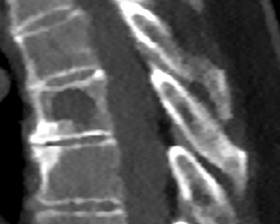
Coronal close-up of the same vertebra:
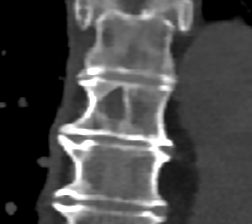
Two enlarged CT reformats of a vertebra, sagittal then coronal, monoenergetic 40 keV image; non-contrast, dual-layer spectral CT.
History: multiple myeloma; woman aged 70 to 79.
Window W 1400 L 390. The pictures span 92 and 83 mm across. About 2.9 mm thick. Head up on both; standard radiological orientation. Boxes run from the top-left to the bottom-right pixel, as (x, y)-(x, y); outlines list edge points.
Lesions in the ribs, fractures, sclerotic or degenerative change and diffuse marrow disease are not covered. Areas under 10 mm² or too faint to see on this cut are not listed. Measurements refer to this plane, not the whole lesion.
The pictures show the thoracic spine.
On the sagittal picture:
- 16 mm lytic lesion, at (49, 88)-(94, 130).
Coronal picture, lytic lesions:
- 6 mm lytic lesion, at (102, 30)-(112, 46).
- 6 mm lytic lesion, at (128, 46)-(145, 62).
- 11 mm lytic lesion, in 2 parts (size of the first), (100, 88)-(125, 119) and (131, 98)-(148, 126).
- 8 mm lytic lesion, at (90, 163)-(101, 186).